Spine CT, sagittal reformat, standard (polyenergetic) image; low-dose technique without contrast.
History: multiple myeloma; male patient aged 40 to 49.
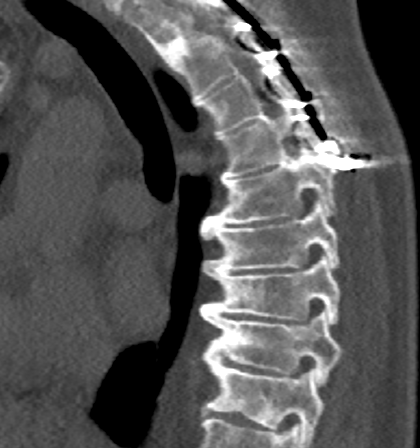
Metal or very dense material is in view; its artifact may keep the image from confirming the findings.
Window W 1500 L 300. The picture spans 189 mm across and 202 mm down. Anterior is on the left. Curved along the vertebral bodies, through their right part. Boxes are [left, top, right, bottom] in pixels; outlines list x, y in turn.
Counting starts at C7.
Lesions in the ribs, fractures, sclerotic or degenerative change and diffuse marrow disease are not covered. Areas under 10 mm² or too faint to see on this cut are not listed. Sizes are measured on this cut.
The image shows C7 to T11.
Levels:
C7: [104, 0, 122, 11]; T1: [123, 0, 208, 44]; T2: [154, 0, 242, 72]; T3: [183, 25, 278, 102]; T4: [197, 67, 284, 136]; T5: [219, 102, 327, 178]; T6: [201, 155, 334, 227]; T7: [201, 201, 337, 270]; T8: [200, 257, 339, 323]; T9: [203, 311, 341, 384]; T10: [206, 358, 323, 447]; T11: [199, 418, 300, 447]
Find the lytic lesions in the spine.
5 x 3 mm focal osteolytic lesion, at [268, 278, 278, 284].